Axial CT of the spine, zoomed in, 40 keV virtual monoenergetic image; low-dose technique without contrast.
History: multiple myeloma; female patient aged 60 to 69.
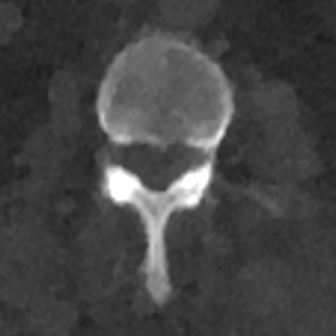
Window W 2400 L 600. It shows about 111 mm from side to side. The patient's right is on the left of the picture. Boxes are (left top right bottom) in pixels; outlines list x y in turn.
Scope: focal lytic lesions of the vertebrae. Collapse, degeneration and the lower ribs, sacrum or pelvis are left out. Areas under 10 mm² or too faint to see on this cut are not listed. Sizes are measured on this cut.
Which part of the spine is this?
The slice lies in the lumbar spine.
Vertebra: (96 37 274 303).
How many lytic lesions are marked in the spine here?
No lytic lesion was outlined on this cut.